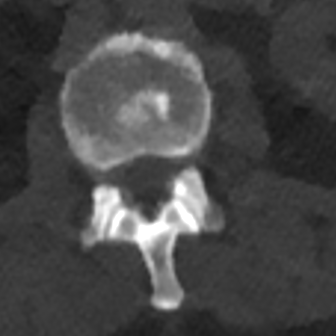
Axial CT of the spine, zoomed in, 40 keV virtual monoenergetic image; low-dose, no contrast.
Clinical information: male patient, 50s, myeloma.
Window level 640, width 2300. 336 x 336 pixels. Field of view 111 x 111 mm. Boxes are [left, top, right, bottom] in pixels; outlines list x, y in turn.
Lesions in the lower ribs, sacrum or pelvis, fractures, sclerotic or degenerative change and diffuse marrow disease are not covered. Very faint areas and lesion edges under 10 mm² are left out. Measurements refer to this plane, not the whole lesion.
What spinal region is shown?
The slice lies in the lumbar spine.
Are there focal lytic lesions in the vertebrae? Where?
No lytic lesion is recorded on this cut.